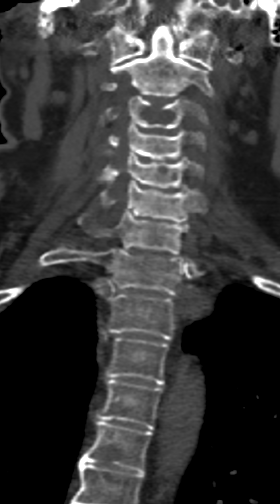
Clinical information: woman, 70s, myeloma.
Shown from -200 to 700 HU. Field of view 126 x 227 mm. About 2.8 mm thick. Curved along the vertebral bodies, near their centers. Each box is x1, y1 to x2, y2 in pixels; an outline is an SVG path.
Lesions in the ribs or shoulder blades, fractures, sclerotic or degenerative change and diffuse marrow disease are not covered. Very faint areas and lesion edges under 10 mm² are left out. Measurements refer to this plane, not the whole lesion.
Coronal CT reformat of the spine, conventional reconstruction; low-dose, no contrast.
The image shows C1 to T6.
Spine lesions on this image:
- Lytic lesion, 16 x 8 mm, at x1=140 y1=106 x2=175 y2=124; mean about 50 HU.
- Lytic lesion, 5 x 4 mm, at x1=159 y1=165 x2=167 y2=174.
- Lytic lesion, 14 x 8 mm, at x1=91 y1=445 x2=120 y2=461; mean about 60 HU.